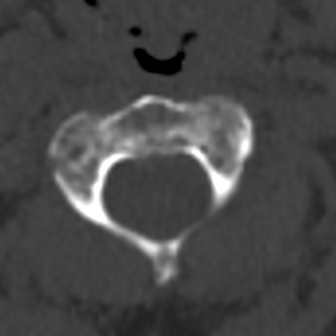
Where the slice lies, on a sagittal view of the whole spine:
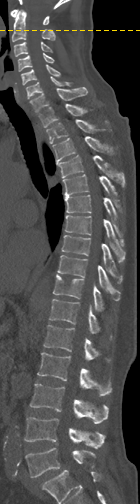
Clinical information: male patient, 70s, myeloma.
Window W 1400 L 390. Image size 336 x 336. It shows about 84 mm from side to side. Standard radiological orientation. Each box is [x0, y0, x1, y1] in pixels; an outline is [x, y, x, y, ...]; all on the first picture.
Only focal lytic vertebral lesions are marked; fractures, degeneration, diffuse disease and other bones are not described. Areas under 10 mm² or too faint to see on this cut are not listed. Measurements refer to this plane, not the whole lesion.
Top picture: axial CT slice, enlarged on the vertebra, standard (polyenergetic) image; low-dose, no contrast.
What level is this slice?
Level: C2.
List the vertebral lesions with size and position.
- Focal osteolytic lesion, 16 by 6 mm, outline [153, 103, 187, 116, 187, 121, 151, 122, 141, 130, 123, 125, 123, 120, 131, 112].